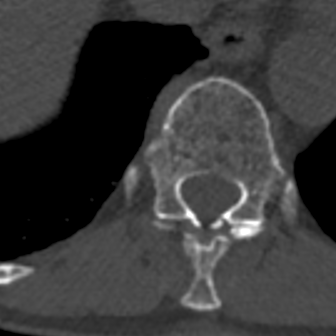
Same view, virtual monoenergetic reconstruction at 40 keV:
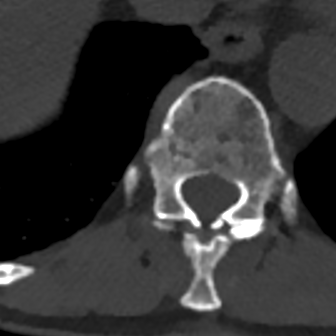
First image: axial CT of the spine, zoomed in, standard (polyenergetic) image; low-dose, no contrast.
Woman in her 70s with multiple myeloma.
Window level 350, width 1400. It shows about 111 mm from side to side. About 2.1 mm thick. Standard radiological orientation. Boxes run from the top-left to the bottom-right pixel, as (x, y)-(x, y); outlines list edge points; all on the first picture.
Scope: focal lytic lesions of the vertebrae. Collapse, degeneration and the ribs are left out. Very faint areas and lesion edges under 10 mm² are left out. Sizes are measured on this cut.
Thoracic spine.
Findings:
5 x 3 mm focal osteolytic lesion, at (216, 132)-(230, 142). Focal osteolytic lesion, 8 x 6 mm, at (236, 99)-(255, 120).
Summary: two focal osteolytic lesions. Largest: 8 x 6 mm.